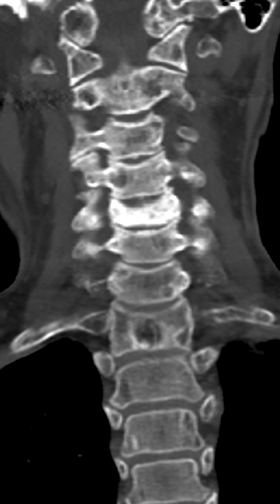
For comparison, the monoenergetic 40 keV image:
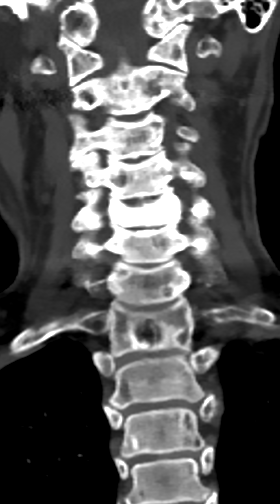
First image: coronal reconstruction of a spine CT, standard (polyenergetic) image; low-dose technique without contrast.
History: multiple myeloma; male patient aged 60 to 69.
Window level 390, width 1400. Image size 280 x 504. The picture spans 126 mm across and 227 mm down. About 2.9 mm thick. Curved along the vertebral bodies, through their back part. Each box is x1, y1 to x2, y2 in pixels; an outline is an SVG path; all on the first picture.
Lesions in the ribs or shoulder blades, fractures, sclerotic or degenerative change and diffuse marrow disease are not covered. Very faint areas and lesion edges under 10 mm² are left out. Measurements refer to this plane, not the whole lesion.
Levels shown: C1 to T4.
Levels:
C1: x1=31 y1=25 x2=221 y2=85; C2: x1=72 y1=65 x2=195 y2=113; C3: x1=70 y1=113 x2=199 y2=159; C4: x1=70 y1=143 x2=206 y2=198; C5: x1=72 y1=188 x2=212 y2=230; C6: x1=72 y1=213 x2=214 y2=262; C7: x1=78 y1=247 x2=225 y2=304; T1: x1=109 y1=297 x2=193 y2=356; T2: x1=111 y1=355 x2=203 y2=408; T3: x1=122 y1=409 x2=203 y2=457; T4: x1=126 y1=458 x2=208 y2=503
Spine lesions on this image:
7 x 4 mm focal lytic lesion, at x1=148 y1=81 x2=158 y2=94.
5 x 3 mm focal lytic lesion, at x1=115 y1=176 x2=126 y2=183.
10 x 8 mm focal lytic lesion, at x1=136 y1=320 x2=155 y2=342.
5 x 4 mm focal lytic lesion, at x1=178 y1=332 x2=186 y2=342.
8 x 4 mm focal lytic lesion, at x1=120 y1=381 x2=129 y2=397.